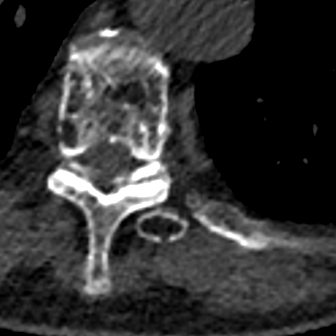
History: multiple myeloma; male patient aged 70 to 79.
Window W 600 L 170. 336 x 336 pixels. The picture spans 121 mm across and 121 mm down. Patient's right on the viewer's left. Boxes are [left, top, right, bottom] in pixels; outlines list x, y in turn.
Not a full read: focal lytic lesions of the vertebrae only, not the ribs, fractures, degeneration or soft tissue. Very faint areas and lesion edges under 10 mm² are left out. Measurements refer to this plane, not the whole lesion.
Axial CT slice, enlarged on the vertebra, standard (polyenergetic) image; unenhanced low-dose dual-energy scan.
Thoracic spine.
The slice cuts parts of T10 and T11.
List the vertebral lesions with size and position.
Focal osteolytic lesion, 14 x 6 mm, seen as 2 separate areas, of which the first was measured, outline [71, 72, 76, 72, 81, 77, 82, 103, 76, 111, 67, 110, 70, 91, 75, 83, 70, 78] and outline [62, 121, 68, 121, 77, 133, 77, 140, 71, 146, 66, 144, 62, 138]; mean about 10 HU. 20 x 9 mm focal osteolytic lesion, seen as 2 separate areas, of which the first was measured, outline [127, 83, 139, 83, 147, 96, 152, 91, 157, 91, 158, 102, 147, 101, 142, 109, 135, 103, 116, 101, 105, 97, 105, 89, 108, 86, 114, 90] and [144, 112, 156, 130]; mean about -50 HU.
Total: two focal osteolytic lesions. Largest: 20 x 9 mm.